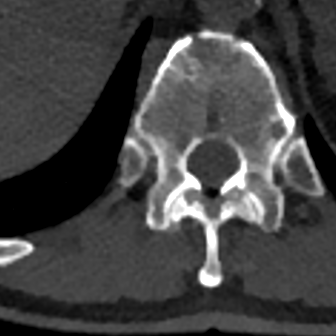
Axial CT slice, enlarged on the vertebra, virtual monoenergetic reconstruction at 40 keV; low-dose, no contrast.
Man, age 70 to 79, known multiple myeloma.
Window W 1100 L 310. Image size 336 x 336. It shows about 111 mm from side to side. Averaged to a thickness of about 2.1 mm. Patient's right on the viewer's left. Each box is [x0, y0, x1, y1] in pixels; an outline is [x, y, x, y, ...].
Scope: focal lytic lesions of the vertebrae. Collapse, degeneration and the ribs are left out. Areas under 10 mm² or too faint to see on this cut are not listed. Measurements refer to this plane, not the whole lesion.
The slice lies in the thoracic spine.
Vertebra: [135, 30, 294, 229].
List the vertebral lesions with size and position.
10 x 8 mm focal osteolytic lesion, at [190, 39, 220, 63]. Focal osteolytic lesion, 5 x 4 mm, at [272, 124, 283, 137].
In all, two focal osteolytic lesions on this image. The largest measures 10 x 8 mm.